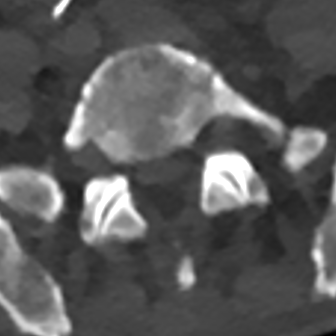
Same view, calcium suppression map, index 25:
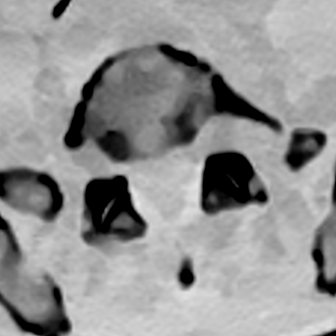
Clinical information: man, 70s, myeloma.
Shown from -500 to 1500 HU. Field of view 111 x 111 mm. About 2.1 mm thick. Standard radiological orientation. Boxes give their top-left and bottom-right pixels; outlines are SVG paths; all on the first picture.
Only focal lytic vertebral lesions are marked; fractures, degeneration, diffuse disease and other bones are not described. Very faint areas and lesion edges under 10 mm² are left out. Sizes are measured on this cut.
First image: spine CT, axial close-up, virtual monoenergetic reconstruction at 40 keV; non-contrast, dual-layer spectral CT.
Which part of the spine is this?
The slice lies in the lumbar spine.
The slice passes through L5.
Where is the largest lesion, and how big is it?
No lytic lesion was outlined on this cut.